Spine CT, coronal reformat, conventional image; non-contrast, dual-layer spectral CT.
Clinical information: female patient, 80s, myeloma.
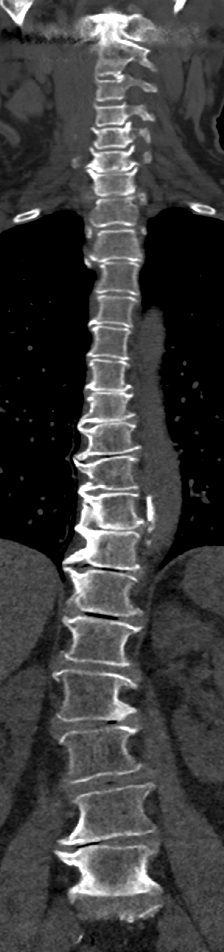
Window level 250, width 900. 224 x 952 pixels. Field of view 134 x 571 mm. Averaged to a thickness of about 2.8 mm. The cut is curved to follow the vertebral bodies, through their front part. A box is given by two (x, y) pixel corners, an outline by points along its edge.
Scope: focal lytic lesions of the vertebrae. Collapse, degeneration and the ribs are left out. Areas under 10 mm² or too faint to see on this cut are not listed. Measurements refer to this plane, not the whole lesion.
Levels shown: C1 to L5.
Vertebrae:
C1: (78, 9)-(154, 41); C2: (91, 21)-(153, 76); C3: (95, 75)-(156, 101); C4: (95, 103)-(154, 126); C5: (92, 122)-(150, 149); C6: (72, 146)-(151, 172); C7: (87, 169)-(136, 195); T1: (90, 196)-(137, 226); T2: (90, 230)-(142, 261); T3: (95, 262)-(139, 294); T4: (90, 296)-(136, 326); T5: (89, 326)-(130, 358); T6: (86, 359)-(130, 390); T7: (79, 392)-(133, 423); T8: (76, 423)-(140, 459); T9: (75, 456)-(137, 495); T10: (76, 493)-(143, 528); T11: (64, 528)-(139, 569); T12: (64, 567)-(140, 616); L1: (62, 617)-(140, 666); L2: (53, 670)-(136, 721); L3: (59, 726)-(140, 782); L4: (59, 783)-(155, 843); L5: (56, 845)-(161, 899)
Findings:
Osteolytic lesion, 8 by 5 mm, at (118, 50)-(129, 58). Osteolytic lesion, 6 by 4 mm, at (108, 157)-(114, 165). Osteolytic lesion, 9 by 7 mm, at (108, 744)-(119, 756). Osteolytic lesion, 6 by 4 mm, at (116, 791)-(123, 799).
Summary: four osteolytic lesions.